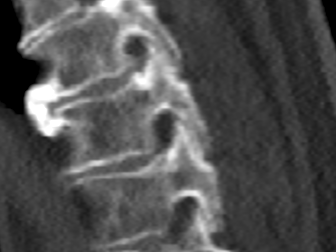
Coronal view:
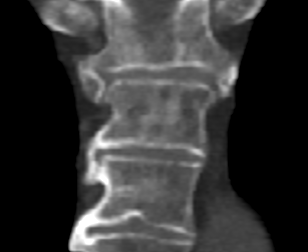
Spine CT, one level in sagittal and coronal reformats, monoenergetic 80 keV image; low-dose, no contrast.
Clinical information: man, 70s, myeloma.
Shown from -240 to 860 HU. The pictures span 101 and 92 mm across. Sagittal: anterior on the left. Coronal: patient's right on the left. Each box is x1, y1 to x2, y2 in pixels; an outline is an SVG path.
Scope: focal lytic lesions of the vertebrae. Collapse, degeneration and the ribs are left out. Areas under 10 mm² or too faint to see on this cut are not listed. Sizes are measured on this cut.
The pictures show the thoracic spine.
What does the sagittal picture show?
12 x 7 mm focal osteolytic lesion, at x1=90 y1=114 x2=114 y2=152.
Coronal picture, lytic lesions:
Focal osteolytic lesion, 10 x 4 mm, at x1=183 y1=107 x2=195 y2=139. Focal osteolytic lesion, 7 x 5 mm, at x1=160 y1=203 x2=182 y2=220.
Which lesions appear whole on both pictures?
The lesion at x1=90 y1=114 x2=114 y2=152 (sagittal) is the one at x1=183 y1=107 x2=195 y2=139 (coronal): 7 mm front to back, 4 mm side to side, 12 mm tall.